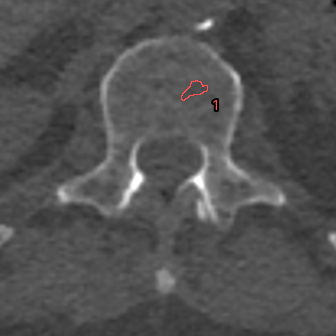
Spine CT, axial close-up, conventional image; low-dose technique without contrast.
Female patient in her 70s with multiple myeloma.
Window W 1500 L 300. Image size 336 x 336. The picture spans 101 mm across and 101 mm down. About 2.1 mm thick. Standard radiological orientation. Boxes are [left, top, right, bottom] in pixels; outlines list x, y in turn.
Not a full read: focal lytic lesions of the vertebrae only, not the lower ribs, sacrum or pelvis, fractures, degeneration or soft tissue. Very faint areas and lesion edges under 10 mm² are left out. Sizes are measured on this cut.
Region: thoracic and lumbar spine.
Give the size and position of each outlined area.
1. Lytic lesion, 8 x 4 mm, at [182, 81, 206, 99].